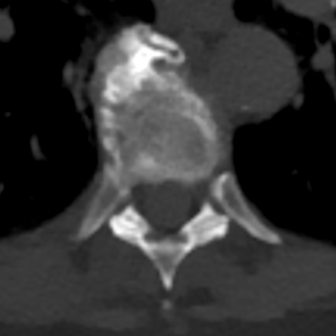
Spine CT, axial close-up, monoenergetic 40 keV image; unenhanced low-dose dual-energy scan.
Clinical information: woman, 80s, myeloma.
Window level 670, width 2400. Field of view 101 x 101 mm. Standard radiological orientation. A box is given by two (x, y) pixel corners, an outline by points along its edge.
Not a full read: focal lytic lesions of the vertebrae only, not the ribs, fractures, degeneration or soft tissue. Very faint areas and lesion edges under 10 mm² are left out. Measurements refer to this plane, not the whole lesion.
Thoracic spine.
Levels in the slice: T8 and T9.
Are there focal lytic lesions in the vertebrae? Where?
No focal lytic lesion is marked on this image.